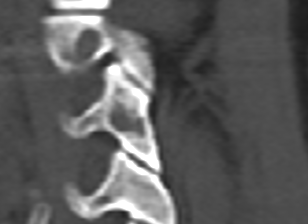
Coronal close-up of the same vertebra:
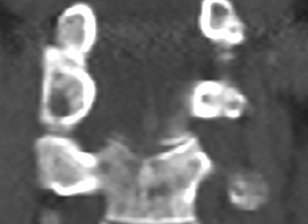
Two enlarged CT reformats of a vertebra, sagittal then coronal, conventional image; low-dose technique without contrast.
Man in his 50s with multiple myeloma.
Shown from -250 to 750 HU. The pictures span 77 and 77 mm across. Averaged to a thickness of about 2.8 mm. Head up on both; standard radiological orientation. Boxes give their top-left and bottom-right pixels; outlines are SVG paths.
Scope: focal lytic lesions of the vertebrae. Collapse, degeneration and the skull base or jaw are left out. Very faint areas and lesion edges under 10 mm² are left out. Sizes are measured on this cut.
Cervical spine.
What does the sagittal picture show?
0.9 x 0.5 cm lytic lesion, at x1=111 y1=108 x2=143 y2=133.
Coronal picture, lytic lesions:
Lytic lesion, 0.6 x 0.5 cm, at x1=48 y1=93 x2=68 y2=116.
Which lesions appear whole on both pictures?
The lesion at x1=111 y1=108 x2=143 y2=133 (sagittal) is the one at x1=48 y1=93 x2=68 y2=116 (coronal): 8 mm front to back, 5 mm side to side, 6 mm tall.